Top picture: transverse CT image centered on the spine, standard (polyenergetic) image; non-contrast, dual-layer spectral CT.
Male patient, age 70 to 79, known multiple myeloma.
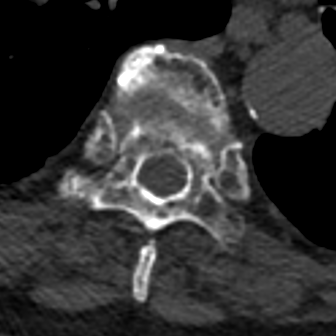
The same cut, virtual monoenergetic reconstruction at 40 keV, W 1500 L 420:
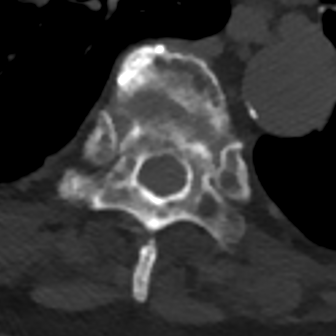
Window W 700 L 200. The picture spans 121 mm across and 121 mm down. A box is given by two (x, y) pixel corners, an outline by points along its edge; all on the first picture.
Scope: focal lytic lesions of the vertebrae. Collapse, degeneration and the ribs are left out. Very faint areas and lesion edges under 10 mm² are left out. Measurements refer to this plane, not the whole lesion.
The slice lies in the thoracic spine.
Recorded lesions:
| Finding | Size | Location |
|---|---|---|
| focal lytic lesion | 21 by 8 mm | outline (156, 59) (162, 59) (167, 64) (172, 59) (184, 64) (191, 64) (197, 67) (208, 84) (202, 90) (197, 90) (193, 86) (193, 76) (190, 72) (175, 71) (171, 68) (159, 71) (155, 64) |
| focal lytic lesion | 5 by 4 mm | (201, 202)-(214, 215) |